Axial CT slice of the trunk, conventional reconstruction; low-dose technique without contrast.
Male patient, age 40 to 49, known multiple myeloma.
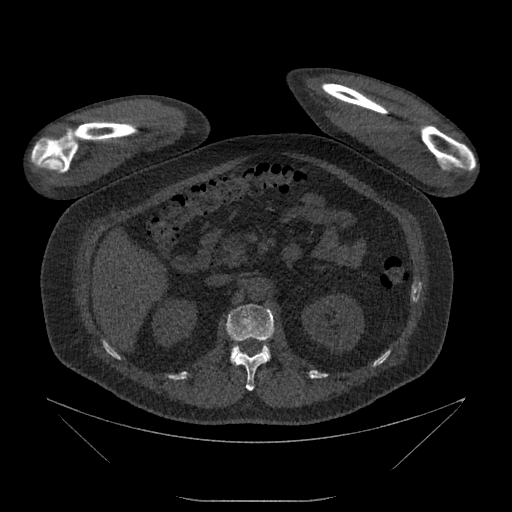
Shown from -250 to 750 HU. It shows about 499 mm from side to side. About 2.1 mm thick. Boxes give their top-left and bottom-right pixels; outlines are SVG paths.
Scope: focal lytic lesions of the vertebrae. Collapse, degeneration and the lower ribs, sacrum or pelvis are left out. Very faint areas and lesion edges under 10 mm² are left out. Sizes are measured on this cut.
Region: lumbar spine.
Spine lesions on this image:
No focal lytic lesion is marked on this image.